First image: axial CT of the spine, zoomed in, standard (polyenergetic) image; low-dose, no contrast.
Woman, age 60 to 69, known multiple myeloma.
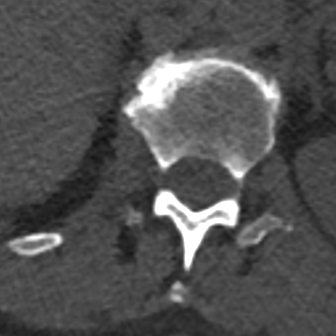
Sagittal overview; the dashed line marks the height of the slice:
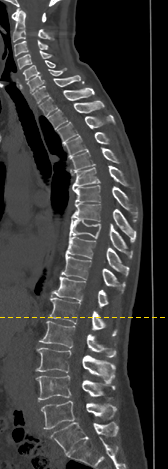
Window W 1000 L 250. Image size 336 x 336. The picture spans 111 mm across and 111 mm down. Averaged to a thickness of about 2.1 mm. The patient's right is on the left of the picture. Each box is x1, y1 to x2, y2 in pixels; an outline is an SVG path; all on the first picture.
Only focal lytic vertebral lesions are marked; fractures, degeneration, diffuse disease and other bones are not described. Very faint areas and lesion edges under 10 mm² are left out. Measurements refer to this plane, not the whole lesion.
Level: L1.
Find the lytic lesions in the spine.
No lytic lesion is recorded on this cut.